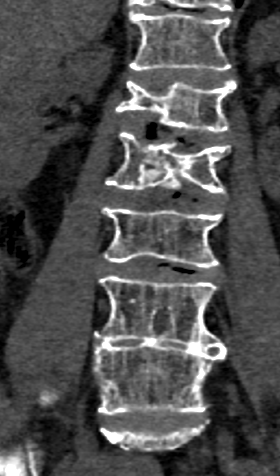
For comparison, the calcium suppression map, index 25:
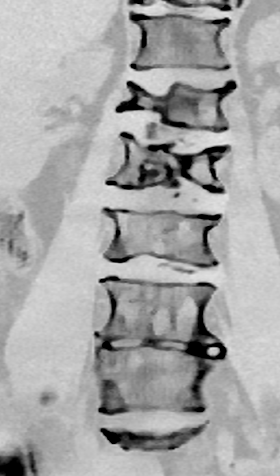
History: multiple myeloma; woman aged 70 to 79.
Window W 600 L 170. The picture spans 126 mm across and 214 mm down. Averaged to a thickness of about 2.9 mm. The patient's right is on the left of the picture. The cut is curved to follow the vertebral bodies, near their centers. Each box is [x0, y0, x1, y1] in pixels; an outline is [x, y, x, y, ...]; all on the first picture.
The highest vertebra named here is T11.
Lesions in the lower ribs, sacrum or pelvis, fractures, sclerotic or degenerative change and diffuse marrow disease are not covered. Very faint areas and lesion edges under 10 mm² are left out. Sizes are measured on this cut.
Top picture: coronal reconstruction of a spine CT, standard (polyenergetic) image; low-dose technique without contrast.
Levels shown: T11 to L5.
Spine lesions on this image:
| Label | Size on this cut | Position |
|---|---|---|
| focal osteolytic lesion | 0.5 x 0.3 cm | [199, 34, 208, 41] |
| focal osteolytic lesion | 0.6 x 0.4 cm | [140, 97, 152, 106] |
| focal osteolytic lesion | 1.4 x 0.8 cm | [199, 95, 215, 125] |
| focal osteolytic lesion | 1.8 x 0.8 cm | outline [129, 143, 133, 143, 137, 151, 143, 155, 141, 161, 137, 165, 136, 182, 129, 179, 120, 181, 119, 179, 129, 175, 127, 173, 129, 156, 131, 154] |
| focal osteolytic lesion | 1.4 x 0.9 cm | [192, 161, 216, 184] |
| focal osteolytic lesion | 1.1 x 1.0 cm | in 4 parts (size of the first), [177, 221, 200, 245], [116, 213, 128, 237], [132, 228, 143, 243] and [153, 243, 164, 252] |
| focal osteolytic lesion | 2.0 x 0.8 cm | in 4 parts (size of the first), [177, 297, 195, 340], [118, 290, 138, 328], [153, 292, 169, 334] and [146, 304, 152, 316] |
| focal osteolytic lesion | 1.0 x 0.5 cm | [117, 380, 130, 401] |
| focal osteolytic lesion | 0.8 x 0.7 cm | [127, 352, 142, 369] |